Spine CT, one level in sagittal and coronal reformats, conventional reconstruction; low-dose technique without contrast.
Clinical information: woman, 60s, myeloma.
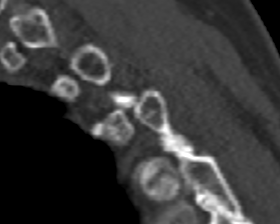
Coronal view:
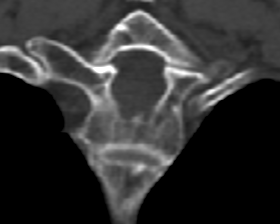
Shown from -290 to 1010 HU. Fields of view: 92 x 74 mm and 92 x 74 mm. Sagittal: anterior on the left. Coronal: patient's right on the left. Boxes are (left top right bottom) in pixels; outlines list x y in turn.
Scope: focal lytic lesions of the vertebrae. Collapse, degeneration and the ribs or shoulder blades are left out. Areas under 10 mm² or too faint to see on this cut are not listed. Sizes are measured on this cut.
Thoracic spine.
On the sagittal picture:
| Finding | Size | Location |
|---|---|---|
| osteolytic lesion | 8 x 5 mm | (81 55 101 74) |
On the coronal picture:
| Label | Size on this cut | Position |
|---|---|---|
| osteolytic lesion | 7 x 4 mm | (88 120 101 139) |
| osteolytic lesion | 5 x 4 mm | (135 125 147 137) |
| osteolytic lesion | 7 x 5 mm | (123 174 140 195) |